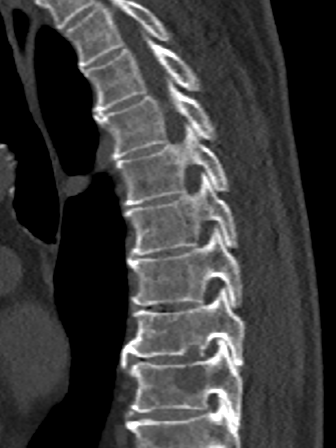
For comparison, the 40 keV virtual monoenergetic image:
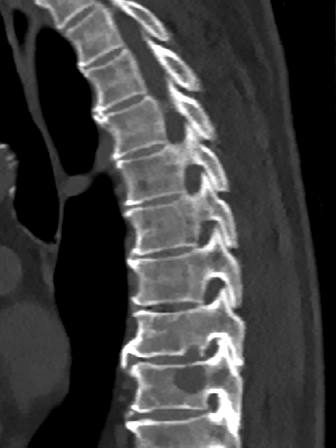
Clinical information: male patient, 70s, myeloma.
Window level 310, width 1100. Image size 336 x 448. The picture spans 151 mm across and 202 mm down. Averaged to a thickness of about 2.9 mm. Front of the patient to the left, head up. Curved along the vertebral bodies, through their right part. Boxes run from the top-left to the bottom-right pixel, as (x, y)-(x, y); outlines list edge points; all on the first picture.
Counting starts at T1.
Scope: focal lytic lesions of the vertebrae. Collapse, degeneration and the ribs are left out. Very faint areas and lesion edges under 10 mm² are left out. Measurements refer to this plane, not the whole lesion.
First image: sagittal reconstruction of a spine CT, conventional image; non-contrast, dual-layer spectral CT.
Vertebrae in view: T1 to T10.
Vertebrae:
T1: (35, 0)-(94, 28); T2: (67, 0)-(168, 66); T3: (84, 38)-(197, 113); T4: (96, 81)-(213, 158); T5: (117, 127)-(228, 204); T6: (125, 175)-(237, 254); T7: (128, 230)-(241, 306); T8: (121, 289)-(243, 365); T9: (129, 340)-(241, 424); T10: (125, 401)-(241, 447)
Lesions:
Lytic lesion, 6 x 4 mm, at (138, 181)-(147, 191). Lytic lesion, 15 x 12 mm, at (173, 365)-(204, 393).
Summary: two lytic lesions. Largest: 15 x 12 mm.